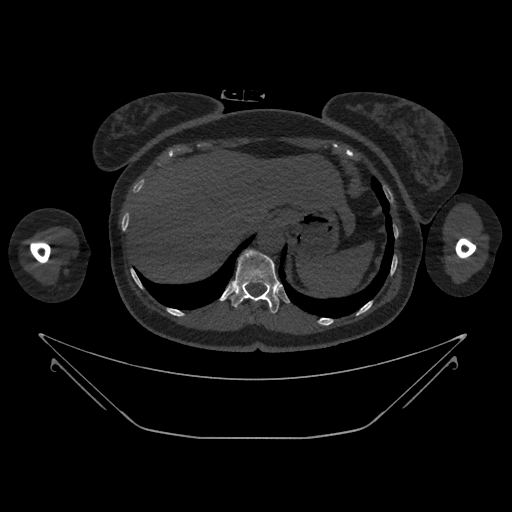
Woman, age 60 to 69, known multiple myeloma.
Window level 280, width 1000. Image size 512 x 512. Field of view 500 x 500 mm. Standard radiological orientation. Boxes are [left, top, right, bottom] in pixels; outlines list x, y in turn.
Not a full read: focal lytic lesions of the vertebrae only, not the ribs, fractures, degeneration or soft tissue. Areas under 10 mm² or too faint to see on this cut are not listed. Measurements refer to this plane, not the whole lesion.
Transverse CT image of the body, conventional reconstruction; non-contrast, dual-layer spectral CT.
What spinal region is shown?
Region: thoracic spine.
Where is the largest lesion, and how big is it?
No lytic lesion was outlined on this cut.